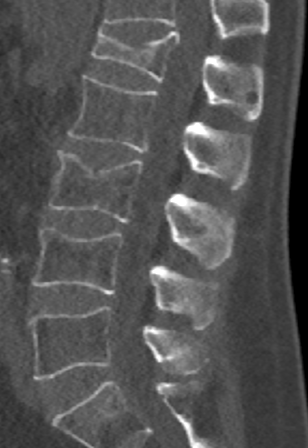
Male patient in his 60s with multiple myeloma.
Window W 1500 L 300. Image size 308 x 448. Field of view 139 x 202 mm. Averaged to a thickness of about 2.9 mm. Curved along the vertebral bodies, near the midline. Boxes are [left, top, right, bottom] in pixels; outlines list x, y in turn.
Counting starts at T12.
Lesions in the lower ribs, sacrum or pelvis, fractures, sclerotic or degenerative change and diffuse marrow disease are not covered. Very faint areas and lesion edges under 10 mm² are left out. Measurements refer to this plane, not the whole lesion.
Sagittal reconstruction of a spine CT, standard (polyenergetic) image; unenhanced low-dose dual-energy scan.
Levels shown: T12 to L5.
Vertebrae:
T12: [104, 0, 269, 38]
L1: [91, 30, 262, 119]
L2: [68, 76, 249, 189]
L3: [49, 150, 234, 269]
L4: [31, 228, 215, 327]
L5: [27, 306, 200, 378]
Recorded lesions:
14 x 7 mm focal osteolytic lesion, at [150, 45, 168, 74]; about 50 HU inside.
5 x 4 mm focal osteolytic lesion, at [248, 93, 256, 102].
9 x 5 mm focal osteolytic lesion, at [74, 186, 90, 197].
9 x 5 mm focal osteolytic lesion, at [99, 266, 110, 285].
11 x 8 mm focal osteolytic lesion, at [87, 329, 106, 349]; about -10 HU inside.